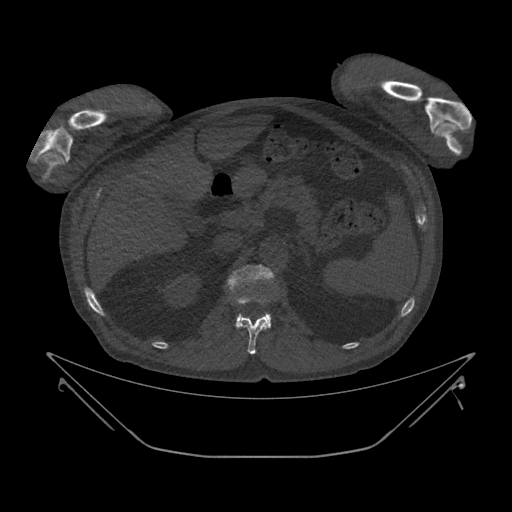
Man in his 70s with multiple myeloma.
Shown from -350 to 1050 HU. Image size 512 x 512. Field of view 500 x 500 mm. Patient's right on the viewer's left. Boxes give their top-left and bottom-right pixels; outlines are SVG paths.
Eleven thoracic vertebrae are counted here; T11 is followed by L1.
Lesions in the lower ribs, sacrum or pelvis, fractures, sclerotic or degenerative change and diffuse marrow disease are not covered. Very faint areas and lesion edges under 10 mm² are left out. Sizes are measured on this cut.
Transverse CT image of the body, conventional reconstruction; unenhanced low-dose dual-energy scan.
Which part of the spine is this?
The slice lies in the lumbar spine.
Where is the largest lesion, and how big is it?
No lytic lesion is recorded on this cut.